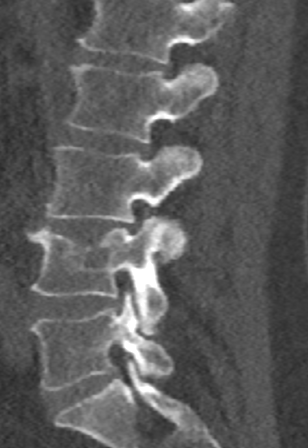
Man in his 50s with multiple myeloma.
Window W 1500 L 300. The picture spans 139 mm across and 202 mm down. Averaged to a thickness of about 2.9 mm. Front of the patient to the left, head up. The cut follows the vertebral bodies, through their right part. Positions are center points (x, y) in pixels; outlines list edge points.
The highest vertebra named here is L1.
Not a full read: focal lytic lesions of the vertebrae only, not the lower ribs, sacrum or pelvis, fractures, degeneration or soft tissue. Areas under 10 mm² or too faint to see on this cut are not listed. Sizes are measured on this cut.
Spine CT, sagittal reformat, standard (polyenergetic) image; non-contrast, dual-layer spectral CT.
Levels shown: L1 to L5.
Lesions:
[{"label": "focal lytic lesion", "size": "8 mm", "location": "center (105, 183)"},
{"label": "focal lytic lesion", "size": "16 mm", "location": "outline (55, 342) (59, 343) (59, 350) (63, 360) (63, 370) (59, 372) (59, 377) (50, 376) (49, 367) (47, 365) (49, 361) (47, 345)"}]